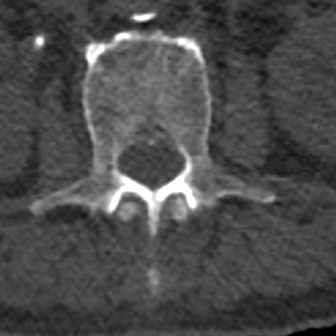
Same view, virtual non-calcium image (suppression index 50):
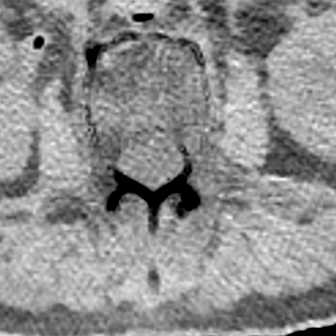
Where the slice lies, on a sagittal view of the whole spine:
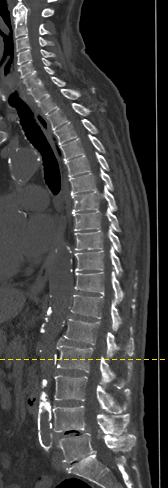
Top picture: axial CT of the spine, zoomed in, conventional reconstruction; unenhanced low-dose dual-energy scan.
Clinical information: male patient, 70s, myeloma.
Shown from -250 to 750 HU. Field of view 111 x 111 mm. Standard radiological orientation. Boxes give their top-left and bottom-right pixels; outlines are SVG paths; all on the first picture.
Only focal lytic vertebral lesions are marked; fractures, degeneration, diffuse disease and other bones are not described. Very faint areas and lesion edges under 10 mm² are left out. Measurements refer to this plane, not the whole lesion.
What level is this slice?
The slice cuts parts of L1 and L2.
L2 lies at x1=31 y1=30 x2=273 y2=231.
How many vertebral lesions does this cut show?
One osteolytic lesion.
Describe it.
- Osteolytic lesion, 5 mm, at x1=102 y1=52 x2=114 y2=67.